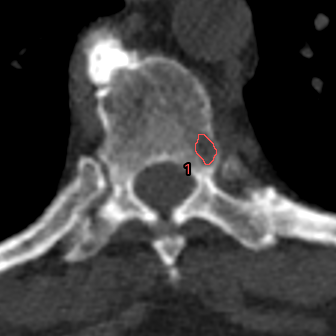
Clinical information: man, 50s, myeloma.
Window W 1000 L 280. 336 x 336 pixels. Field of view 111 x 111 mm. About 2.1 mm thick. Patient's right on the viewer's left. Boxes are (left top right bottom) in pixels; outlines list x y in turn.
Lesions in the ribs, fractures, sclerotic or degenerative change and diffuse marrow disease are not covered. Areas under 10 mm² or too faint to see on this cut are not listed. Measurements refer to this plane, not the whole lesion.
Transverse CT image centered on the spine, virtual monoenergetic reconstruction at 80 keV; low-dose, no contrast.
Region: thoracic spine.
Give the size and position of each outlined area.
1. Focal lytic lesion, 10 x 6 mm, outline (199 135 203 135 215 150 208 163 196 150).